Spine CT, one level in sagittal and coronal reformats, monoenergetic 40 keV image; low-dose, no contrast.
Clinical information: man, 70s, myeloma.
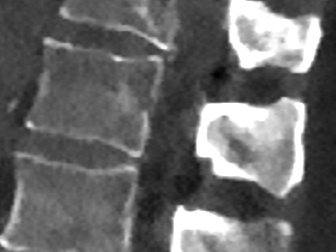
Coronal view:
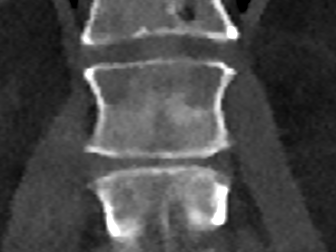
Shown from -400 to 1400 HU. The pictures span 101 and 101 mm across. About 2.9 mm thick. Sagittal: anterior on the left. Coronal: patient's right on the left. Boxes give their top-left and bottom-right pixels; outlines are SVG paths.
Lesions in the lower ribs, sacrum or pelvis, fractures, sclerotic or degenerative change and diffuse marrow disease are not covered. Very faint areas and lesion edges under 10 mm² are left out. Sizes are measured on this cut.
Thoracic and lumbar spine.
The pictures are centered on L1. Also in view: T12 and L2.
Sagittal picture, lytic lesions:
No focal lytic lesion is marked on this image.
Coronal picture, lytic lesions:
| Label | Size on this cut | Position |
|---|---|---|
| osteolytic lesion | partly visible | x1=180 y1=0 x2=194 y2=19 |